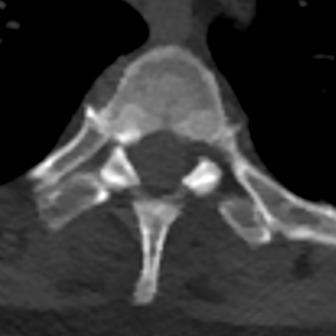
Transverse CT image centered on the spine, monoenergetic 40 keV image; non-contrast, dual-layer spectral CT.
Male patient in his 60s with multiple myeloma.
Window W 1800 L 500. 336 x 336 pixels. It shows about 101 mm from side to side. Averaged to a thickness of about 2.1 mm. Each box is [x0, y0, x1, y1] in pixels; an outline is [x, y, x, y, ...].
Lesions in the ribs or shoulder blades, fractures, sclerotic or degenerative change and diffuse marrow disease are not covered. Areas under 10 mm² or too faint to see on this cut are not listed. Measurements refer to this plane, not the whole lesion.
The slice lies in the thoracic spine.
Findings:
No lytic lesion is recorded on this cut.